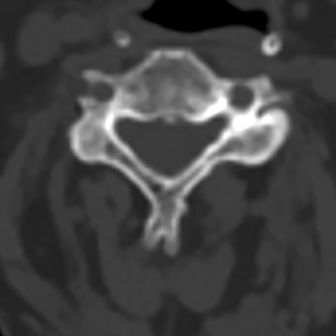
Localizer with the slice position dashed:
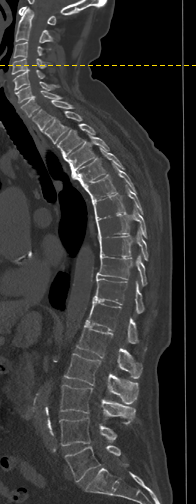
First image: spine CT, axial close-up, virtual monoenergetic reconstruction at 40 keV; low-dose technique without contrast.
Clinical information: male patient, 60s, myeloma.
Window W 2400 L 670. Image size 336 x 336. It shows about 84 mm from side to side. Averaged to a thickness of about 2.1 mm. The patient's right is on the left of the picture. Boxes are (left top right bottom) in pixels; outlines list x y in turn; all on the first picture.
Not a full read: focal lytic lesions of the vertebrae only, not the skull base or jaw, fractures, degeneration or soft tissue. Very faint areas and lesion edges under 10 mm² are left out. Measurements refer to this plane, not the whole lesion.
This is C4.
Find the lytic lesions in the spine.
No lytic lesion was outlined on this cut.